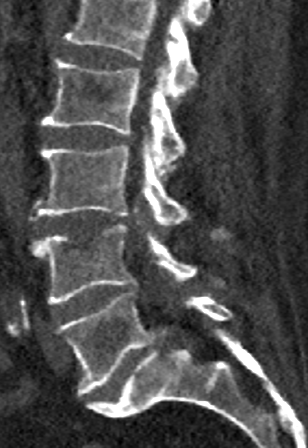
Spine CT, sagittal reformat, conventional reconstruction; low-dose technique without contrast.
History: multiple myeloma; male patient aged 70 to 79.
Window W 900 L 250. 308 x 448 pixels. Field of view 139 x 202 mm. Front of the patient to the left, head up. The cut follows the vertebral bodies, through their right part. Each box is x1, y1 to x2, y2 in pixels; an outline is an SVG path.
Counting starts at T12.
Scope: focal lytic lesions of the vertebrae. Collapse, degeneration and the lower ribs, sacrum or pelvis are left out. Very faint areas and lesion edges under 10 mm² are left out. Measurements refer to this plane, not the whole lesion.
Vertebrae in view: T12 to L5.
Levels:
T12: x1=187 y1=0 x2=209 y2=26; L1: x1=65 y1=0 x2=196 y2=97; L2: x1=41 y1=60 x2=183 y2=174; L3: x1=31 y1=138 x2=225 y2=237; L4: x1=32 y1=209 x2=196 y2=303; L5: x1=57 y1=293 x2=231 y2=393
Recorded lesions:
[{"label": "lytic lesion", "size": "15 mm", "location": "x1=82 y1=76 x2=112 y2=102"},
{"label": "lytic lesion", "size": "12 mm", "location": "x1=62 y1=243 x2=89 y2=250"},
{"label": "lytic lesion", "size": "22 mm", "location": "x1=87 y1=317 x2=131 y2=360"}]